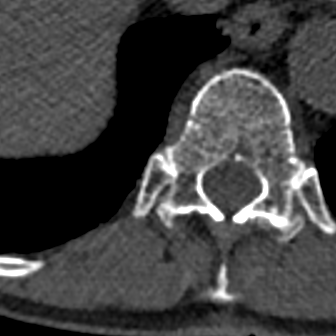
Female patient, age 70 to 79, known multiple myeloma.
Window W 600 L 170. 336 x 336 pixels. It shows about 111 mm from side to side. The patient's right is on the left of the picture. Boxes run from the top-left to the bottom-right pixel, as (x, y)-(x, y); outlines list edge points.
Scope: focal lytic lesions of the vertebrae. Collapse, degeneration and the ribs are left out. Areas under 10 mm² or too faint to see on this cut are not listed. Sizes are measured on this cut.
Spine CT, axial close-up, conventional reconstruction; low-dose technique without contrast.
Region: thoracic spine.
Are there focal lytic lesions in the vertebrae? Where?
1.1 x 0.5 cm focal osteolytic lesion, at (175, 173)-(194, 201).